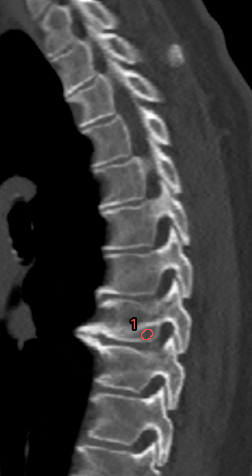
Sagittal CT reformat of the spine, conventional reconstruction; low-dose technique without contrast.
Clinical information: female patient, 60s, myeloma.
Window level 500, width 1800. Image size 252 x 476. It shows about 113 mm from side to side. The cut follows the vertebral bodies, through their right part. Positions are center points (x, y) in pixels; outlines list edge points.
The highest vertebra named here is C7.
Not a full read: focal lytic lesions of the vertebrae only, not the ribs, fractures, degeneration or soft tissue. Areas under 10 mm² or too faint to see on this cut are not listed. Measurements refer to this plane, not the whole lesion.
Levels shown: C7 to T11.
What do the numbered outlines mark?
1. 5 x 3 mm lytic lesion, at center (146, 334).